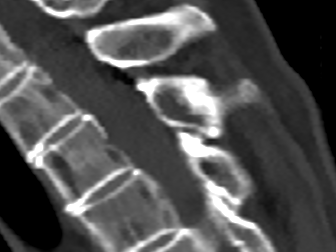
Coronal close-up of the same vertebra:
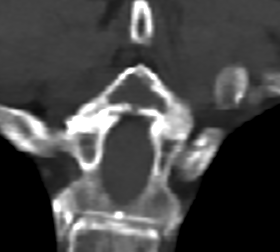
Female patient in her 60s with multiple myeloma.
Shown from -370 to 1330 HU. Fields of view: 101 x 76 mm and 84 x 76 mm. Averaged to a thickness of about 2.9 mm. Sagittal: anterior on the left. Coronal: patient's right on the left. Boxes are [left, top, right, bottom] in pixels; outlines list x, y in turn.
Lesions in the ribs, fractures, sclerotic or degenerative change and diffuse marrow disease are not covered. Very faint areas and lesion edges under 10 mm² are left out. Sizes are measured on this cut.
Spine CT, one level in sagittal and coronal reformats, 40 keV virtual monoenergetic image; unenhanced low-dose dual-energy scan.
The pictures show the thoracic spine.
The pictures are centered on T3. Neighbors in view: T1, T2, T4 and T5.
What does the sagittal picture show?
Focal lytic lesion, 6 mm, at [43, 89, 60, 100]. 15 mm focal lytic lesion, outline [53, 152, 71, 168, 72, 178, 79, 193, 77, 196, 53, 167]. 16 mm focal lytic lesion, outline [158, 95, 173, 96, 179, 104, 187, 105, 192, 114, 201, 115, 203, 120, 188, 122, 169, 117, 157, 103]. 5 mm focal lytic lesion, at [120, 229, 132, 242].
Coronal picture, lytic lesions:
Focal lytic lesion, 16 mm, at [111, 76, 163, 110]. 6 mm focal lytic lesion, at [76, 236, 97, 245].
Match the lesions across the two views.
The lesion at [157, 95, 204, 122] (sagittal) is the one at [111, 76, 163, 110] (coronal).